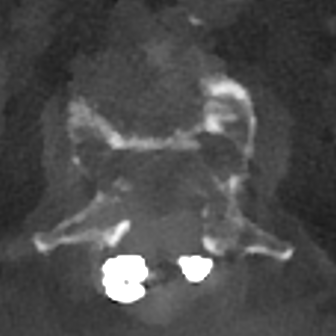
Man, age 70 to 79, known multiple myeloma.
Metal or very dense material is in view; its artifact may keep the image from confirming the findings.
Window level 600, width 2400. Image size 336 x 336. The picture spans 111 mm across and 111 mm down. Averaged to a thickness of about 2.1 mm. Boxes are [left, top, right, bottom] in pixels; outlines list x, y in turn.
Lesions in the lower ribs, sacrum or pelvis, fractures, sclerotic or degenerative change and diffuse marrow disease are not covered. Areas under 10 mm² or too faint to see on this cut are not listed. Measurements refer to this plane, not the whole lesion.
Axial CT slice, enlarged on the vertebra, monoenergetic 40 keV image; low-dose technique without contrast.
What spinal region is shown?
Lumbar spine.
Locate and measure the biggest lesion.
No focal lytic lesion is marked on this image.